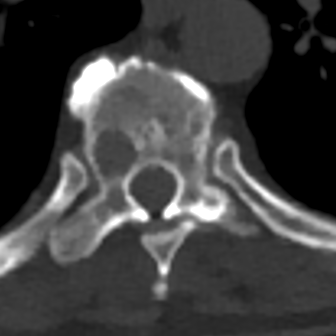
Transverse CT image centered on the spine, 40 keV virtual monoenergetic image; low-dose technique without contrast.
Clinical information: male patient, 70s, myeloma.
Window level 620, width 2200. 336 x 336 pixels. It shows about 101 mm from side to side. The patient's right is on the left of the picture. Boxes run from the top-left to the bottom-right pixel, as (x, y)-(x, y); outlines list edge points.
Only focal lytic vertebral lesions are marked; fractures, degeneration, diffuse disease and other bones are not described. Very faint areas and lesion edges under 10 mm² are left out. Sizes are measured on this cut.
Thoracic spine.
The slice cuts parts of T8 and T9.
The vertebra's cross-section is at (50, 56)-(254, 263).
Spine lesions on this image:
Focal osteolytic lesion, 14 x 13 mm, outline (104, 131) (119, 131) (133, 144) (137, 158) (126, 172) (110, 176) (100, 172) (93, 151).
Summary: one focal osteolytic lesion.